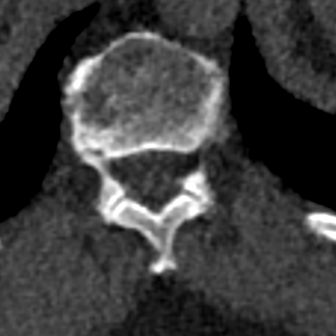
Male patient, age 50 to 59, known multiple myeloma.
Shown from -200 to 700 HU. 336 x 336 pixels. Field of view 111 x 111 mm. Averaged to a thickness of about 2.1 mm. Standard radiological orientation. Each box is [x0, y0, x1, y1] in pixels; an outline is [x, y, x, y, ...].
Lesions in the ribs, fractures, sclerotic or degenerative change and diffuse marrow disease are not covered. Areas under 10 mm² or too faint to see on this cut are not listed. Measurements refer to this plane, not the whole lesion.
Spine CT, axial close-up, conventional image; non-contrast, dual-layer spectral CT.
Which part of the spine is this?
Thoracic spine.
Vertebra: [66, 30, 224, 217].
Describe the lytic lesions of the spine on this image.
Focal lytic lesion, 14 x 8 mm, outline [95, 84, 106, 96, 103, 110, 105, 112, 115, 111, 106, 125, 96, 115, 88, 112, 88, 106, 83, 97, 84, 93]; mean about 40 HU.
Focal lytic lesion, 15 x 8 mm, outline [128, 42, 132, 42, 137, 47, 150, 48, 150, 54, 140, 64, 131, 65, 128, 70, 122, 67, 111, 67, 108, 60, 117, 59]; mean about 20 HU.